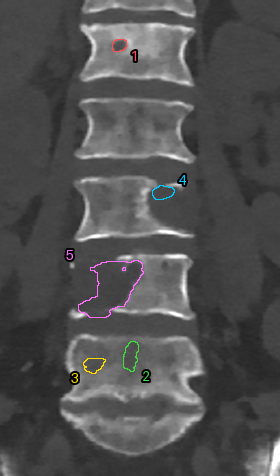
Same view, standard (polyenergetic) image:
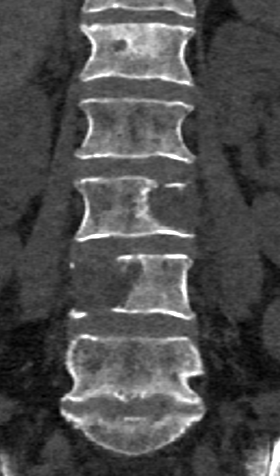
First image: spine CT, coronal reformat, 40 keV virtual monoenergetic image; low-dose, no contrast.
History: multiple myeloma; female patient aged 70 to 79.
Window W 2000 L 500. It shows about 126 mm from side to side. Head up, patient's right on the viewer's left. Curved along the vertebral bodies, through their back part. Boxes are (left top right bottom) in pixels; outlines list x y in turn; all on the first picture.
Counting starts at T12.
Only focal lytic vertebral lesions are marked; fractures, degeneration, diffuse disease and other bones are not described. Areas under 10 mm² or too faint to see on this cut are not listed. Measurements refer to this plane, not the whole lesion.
Vertebrae in view: T12 to L5.
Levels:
T12: (83 0 195 16)
L1: (80 24 195 84)
L2: (75 98 194 162)
L3: (74 176 192 240)
L4: (70 254 195 318)
L5: (64 334 202 403)
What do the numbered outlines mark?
1. 7 by 5 mm osteolytic lesion, at (113 40 125 50).
2. 13 by 6 mm osteolytic lesion, at (124 342 137 370).
3. 10 by 6 mm osteolytic lesion, at (84 359 104 372).
4. Osteolytic lesion, 9 by 6 mm, at (153 186 173 198).
5. Osteolytic lesion, 35 by 21 mm, outline (134 261 141 264 142 272 132 285 123 305 110 308 105 316 90 316 79 309 79 305 98 296 98 272 91 268 107 262).